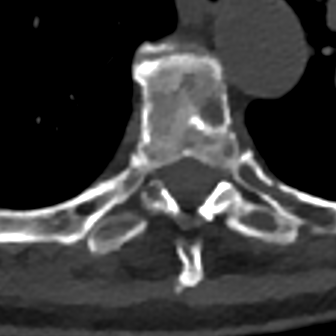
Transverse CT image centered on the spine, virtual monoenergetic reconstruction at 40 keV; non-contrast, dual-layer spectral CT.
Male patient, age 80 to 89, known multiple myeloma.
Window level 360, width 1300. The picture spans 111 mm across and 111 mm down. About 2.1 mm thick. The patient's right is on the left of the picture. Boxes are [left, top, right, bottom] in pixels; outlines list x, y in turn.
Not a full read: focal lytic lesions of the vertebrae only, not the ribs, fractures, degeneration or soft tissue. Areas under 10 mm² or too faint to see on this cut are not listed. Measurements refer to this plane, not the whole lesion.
The slice lies in the thoracic spine.
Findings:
1.0 x 0.8 cm osteolytic lesion, in 2 parts (size of the first), [200, 98, 223, 126] and [181, 74, 192, 87].
1.1 x 0.5 cm osteolytic lesion, at [242, 213, 273, 229].